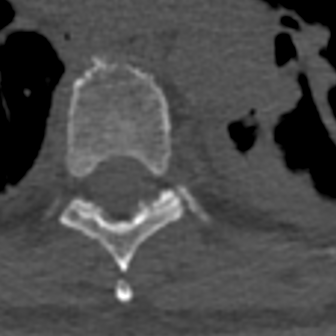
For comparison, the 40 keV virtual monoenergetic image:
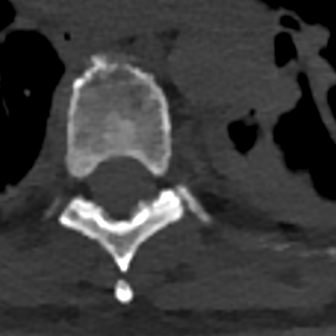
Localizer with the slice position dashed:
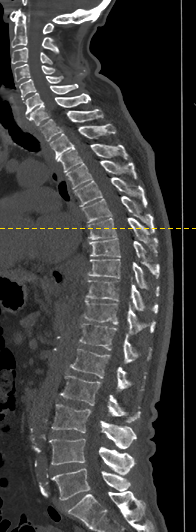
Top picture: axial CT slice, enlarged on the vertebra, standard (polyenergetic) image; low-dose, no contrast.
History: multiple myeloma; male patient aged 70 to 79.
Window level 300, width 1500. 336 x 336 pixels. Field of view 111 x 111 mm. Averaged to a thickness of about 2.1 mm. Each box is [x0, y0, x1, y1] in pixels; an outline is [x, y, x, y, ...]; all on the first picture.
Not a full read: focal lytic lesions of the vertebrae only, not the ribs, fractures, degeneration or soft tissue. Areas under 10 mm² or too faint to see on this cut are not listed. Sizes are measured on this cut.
This is T7.
The vertebra's cross-section is at [62, 58, 182, 270].
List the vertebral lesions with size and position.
5 x 3 mm osteolytic lesion, at [88, 77, 102, 87]. 8 x 4 mm osteolytic lesion, at [109, 70, 131, 81].
Summary: two osteolytic lesions. The largest measures 8 x 4 mm.